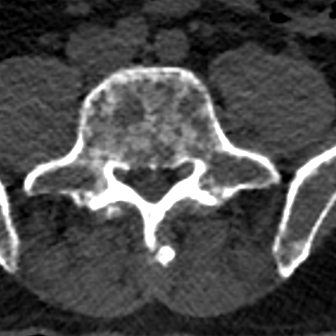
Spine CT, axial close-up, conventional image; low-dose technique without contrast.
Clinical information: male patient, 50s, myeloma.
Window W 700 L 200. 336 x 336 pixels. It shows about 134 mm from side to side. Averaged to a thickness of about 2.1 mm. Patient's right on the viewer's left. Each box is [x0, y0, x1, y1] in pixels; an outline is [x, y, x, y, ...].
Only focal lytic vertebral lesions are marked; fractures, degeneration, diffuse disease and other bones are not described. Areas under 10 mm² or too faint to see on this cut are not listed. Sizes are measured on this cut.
Region: lumbar spine.
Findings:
| Finding | Size | Location |
|---|---|---|
| focal lytic lesion | 13 x 6 mm, attenuation near 40 HU | seen as 2 separate areas, of which the first was measured, [39, 170, 71, 185] and [83, 133, 97, 154] |
| focal lytic lesion | 19 x 12 mm, attenuation near 50 HU | seen as 3 separate areas, of which the first was measured, [113, 85, 144, 128], [89, 94, 105, 121] and [153, 82, 174, 101] |
| focal lytic lesion | 33 x 13 mm, attenuation near 60 HU | seen as 3 separate areas, of which the first was measured, outline [188, 146, 199, 148, 206, 146, 214, 153, 237, 160, 248, 160, 260, 166, 264, 175, 248, 181, 218, 183, 211, 176, 207, 176, 210, 157, 190, 157], outline [148, 132, 156, 132, 157, 137, 166, 146, 173, 144, 174, 153, 161, 166, 158, 165, 156, 157, 152, 157, 147, 166, 133, 166, 137, 160, 136, 158, 128, 159, 125, 154, 129, 148, 136, 151, 150, 150, 151, 135] and [177, 89, 207, 135] |